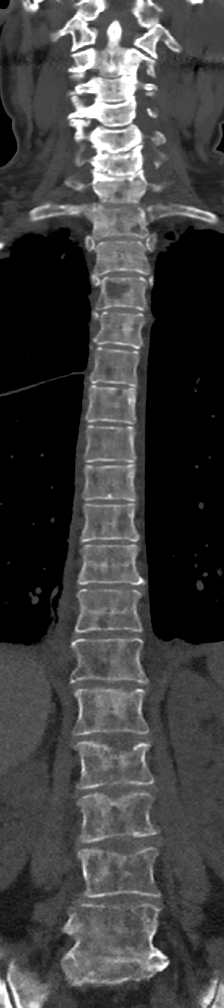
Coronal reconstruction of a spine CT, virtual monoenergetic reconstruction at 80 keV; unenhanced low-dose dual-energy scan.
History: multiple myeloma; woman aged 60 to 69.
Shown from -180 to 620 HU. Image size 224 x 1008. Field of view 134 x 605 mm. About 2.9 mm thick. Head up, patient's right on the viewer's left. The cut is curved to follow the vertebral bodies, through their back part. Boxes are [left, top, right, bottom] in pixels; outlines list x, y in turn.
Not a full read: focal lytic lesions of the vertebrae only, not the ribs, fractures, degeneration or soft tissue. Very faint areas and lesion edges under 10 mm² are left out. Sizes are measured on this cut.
Levels shown: C1 to L5.
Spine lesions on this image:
[{"label": "focal osteolytic lesion", "size": "6 by 4 mm", "location": "[130, 225, 139, 231]"},
{"label": "focal osteolytic lesion", "size": "13 by 10 mm", "location": "[106, 281, 127, 297]"},
{"label": "focal osteolytic lesion", "size": "6 by 3 mm", "location": "[105, 366, 110, 375]"},
{"label": "focal osteolytic lesion", "size": "6 by 3 mm", "location": "[92, 473, 97, 482]"},
{"label": "focal osteolytic lesion", "size": "5 by 4 mm", "location": "[119, 513, 126, 519]"},
{"label": "focal osteolytic lesion", "size": "7 by 5 mm", "location": "[75, 668, 85, 676]"},
{"label": "focal osteolytic lesion", "size": "12 by 10 mm", "location": "[91, 658, 109, 676]"},
{"label": "focal osteolytic lesion", "size": "8 by 6 mm", "location": "[128, 641, 139, 653]"},
{"label": "focal osteolytic lesion", "size": "7 by 5 mm", "location": "[85, 717, 93, 726]"},
{"label": "focal osteolytic lesion", "size": "17 by 9 mm", "location": "in 3 parts (size of the first), [132, 799, 146, 826], [111, 807, 125, 831] and [87, 818, 92, 830]"},
{"label": "focal osteolytic lesion", "size": "12 by 6 mm", "location": "[87, 857, 97, 875]"},
{"label": "focal osteolytic lesion", "size": "17 by 7 mm", "location": "[109, 862, 120, 889]"},
{"label": "focal osteolytic lesion", "size": "17 by 10 mm", "location": "[123, 858, 149, 875]"},
{"label": "focal osteolytic lesion", "size": "9 by 6 mm", "location": "[124, 916, 137, 928]"}]